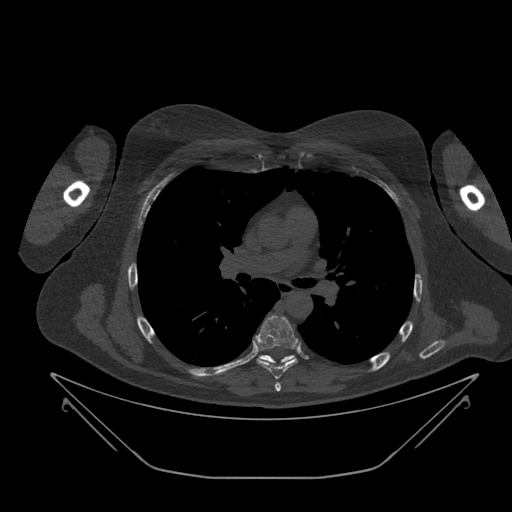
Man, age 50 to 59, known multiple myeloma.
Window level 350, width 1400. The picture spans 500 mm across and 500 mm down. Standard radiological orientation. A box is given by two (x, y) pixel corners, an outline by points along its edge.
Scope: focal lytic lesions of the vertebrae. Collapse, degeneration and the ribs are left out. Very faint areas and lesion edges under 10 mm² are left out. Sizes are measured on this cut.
Axial CT slice of the trunk, conventional reconstruction; low-dose, no contrast.
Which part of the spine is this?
Region: thoracic spine.
Levels in the slice: T6, T7 and T8.
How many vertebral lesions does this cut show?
Four osteolytic lesions.
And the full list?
Osteolytic lesion, 8 by 7 mm, seen as 2 separate areas, of which the first was measured, (267, 337)-(273, 344) and (262, 344)-(265, 346).
Osteolytic lesion, 8 by 6 mm, at (269, 323)-(275, 328).
Osteolytic lesion, 13 by 9 mm, seen as 2 separate areas, of which the first was measured, (280, 329)-(291, 338) and (270, 330)-(276, 337); mean about 70 HU.
Osteolytic lesion, 8 by 4 mm, at (282, 343)-(289, 346).